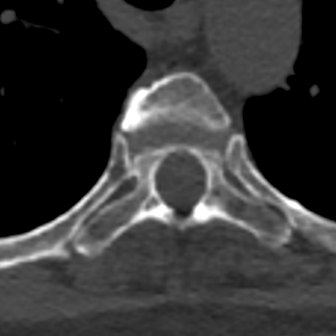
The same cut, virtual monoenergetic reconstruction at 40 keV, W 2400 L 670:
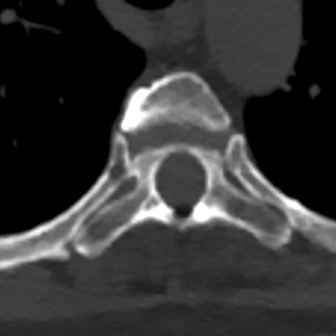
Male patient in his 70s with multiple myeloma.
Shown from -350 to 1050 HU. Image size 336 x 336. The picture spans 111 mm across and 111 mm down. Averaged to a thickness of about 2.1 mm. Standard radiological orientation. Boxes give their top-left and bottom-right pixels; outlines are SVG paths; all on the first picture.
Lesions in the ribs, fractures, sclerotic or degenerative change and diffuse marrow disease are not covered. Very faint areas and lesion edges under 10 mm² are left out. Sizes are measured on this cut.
First image: axial CT of the spine, zoomed in, conventional image; non-contrast, dual-layer spectral CT.
Region: thoracic spine.
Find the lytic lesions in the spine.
No lytic lesion is recorded on this cut.